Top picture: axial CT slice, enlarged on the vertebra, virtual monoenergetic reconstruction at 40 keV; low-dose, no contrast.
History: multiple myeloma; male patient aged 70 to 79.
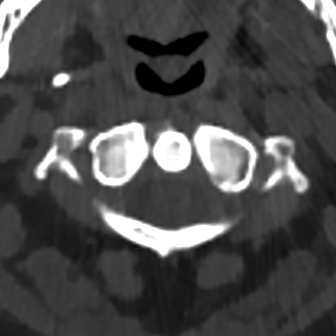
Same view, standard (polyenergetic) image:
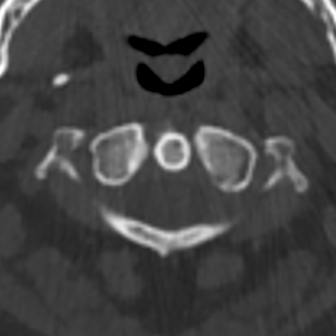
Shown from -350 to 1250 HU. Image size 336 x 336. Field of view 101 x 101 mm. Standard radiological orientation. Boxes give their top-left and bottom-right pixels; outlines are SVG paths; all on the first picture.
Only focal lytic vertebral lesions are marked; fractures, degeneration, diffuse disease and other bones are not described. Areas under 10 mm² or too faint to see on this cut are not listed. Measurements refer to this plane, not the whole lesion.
The slice cuts parts of C1 and C2.
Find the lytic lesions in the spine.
No lytic lesion is recorded on this cut.